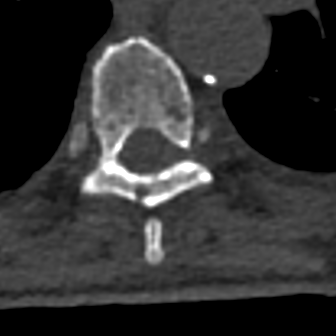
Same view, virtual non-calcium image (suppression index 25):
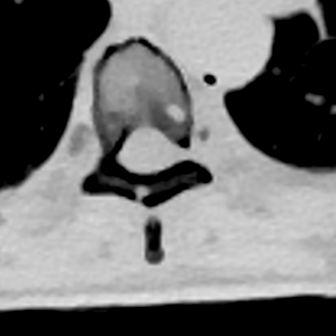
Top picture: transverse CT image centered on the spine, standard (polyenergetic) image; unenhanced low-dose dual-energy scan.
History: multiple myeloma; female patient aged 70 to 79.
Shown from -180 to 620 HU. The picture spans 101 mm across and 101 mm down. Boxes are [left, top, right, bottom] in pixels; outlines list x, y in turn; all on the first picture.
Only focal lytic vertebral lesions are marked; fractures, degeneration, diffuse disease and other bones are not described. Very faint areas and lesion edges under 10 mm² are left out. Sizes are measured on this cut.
Thoracic spine.
The slice cuts parts of T5 and T6.
T6 lies at [83, 37, 211, 205].
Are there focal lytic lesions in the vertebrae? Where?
Focal lytic lesion, 5 mm, at [168, 105, 183, 120].
In all, one focal lytic lesion on this image.